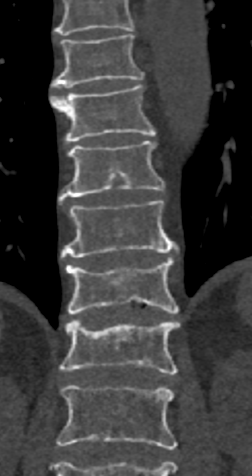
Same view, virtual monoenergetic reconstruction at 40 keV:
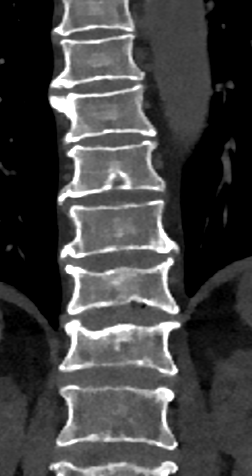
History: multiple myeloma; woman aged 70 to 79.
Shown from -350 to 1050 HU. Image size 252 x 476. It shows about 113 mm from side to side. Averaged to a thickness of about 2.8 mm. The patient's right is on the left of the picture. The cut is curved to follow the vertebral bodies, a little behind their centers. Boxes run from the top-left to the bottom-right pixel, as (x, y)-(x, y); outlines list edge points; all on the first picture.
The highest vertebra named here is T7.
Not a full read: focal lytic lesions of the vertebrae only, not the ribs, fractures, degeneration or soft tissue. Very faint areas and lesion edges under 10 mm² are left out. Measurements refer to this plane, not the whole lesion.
Top picture: spine CT, coronal reformat, standard (polyenergetic) image; low-dose, no contrast.
The image shows T7 to L3.
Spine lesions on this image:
[{"label": "focal osteolytic lesion", "size": "0.8 x 0.3 cm", "location": "(117, 4)-(125, 21)"}]